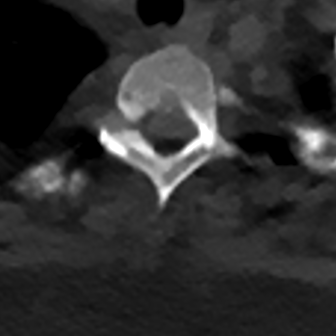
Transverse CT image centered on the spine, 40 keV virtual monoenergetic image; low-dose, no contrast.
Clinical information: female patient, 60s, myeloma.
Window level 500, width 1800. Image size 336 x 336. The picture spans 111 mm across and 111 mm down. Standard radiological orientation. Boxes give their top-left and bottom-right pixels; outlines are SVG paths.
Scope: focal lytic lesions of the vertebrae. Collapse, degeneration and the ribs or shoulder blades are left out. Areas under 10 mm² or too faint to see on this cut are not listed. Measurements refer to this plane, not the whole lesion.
The slice lies in the thoracic spine.
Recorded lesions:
No lytic lesion was outlined on this cut.